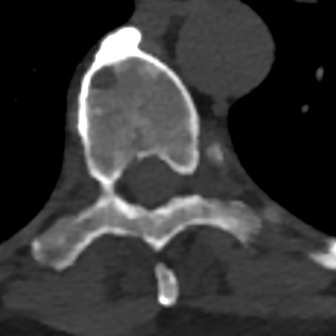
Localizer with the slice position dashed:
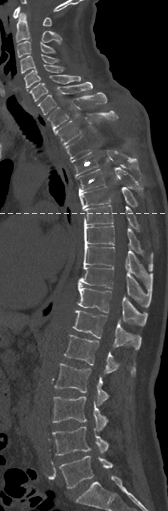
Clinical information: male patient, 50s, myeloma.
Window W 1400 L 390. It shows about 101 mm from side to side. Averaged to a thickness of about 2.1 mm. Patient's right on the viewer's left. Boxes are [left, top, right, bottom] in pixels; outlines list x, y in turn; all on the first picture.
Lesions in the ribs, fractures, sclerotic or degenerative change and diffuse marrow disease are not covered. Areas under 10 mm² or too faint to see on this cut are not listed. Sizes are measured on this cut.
First image: spine CT, axial close-up, 40 keV virtual monoenergetic image; unenhanced low-dose dual-energy scan.
The slice cuts parts of T6 and T7.
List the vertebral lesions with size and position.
| Finding | Size | Location |
|---|---|---|
| lytic lesion | 9 mm | [90, 69, 119, 88] |